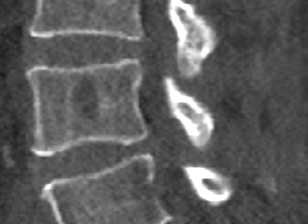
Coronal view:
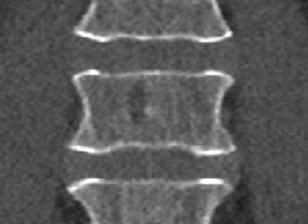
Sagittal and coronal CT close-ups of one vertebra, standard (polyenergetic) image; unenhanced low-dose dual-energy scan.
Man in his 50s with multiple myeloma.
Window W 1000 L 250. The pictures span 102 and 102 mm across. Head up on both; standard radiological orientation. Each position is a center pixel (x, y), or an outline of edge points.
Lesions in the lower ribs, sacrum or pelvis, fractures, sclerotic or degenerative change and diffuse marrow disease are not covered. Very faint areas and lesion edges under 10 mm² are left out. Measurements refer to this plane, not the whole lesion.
Lumbar spine.
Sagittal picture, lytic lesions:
Focal lytic lesion, 13 x 8 mm, at center (84, 98).
Focal lytic lesion, partly visible, at center (144, 195).
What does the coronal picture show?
- Focal lytic lesion, 13 x 6 mm, at center (136, 104).
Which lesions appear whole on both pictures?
Sagittal center (84, 98) matches coronal center (136, 104); AP 8 mm, transverse 6 mm, craniocaudal 13 mm.